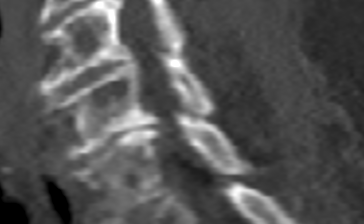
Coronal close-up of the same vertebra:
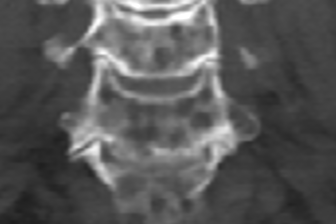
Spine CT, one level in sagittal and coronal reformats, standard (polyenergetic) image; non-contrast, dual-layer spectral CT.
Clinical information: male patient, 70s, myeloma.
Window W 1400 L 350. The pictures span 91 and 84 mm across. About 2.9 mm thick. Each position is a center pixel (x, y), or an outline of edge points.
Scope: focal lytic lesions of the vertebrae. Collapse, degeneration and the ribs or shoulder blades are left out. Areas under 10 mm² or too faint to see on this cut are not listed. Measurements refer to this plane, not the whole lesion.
Cervical and thoracic spine.
The pictures are centered on C6. Also in view: C4, C5, C7 and T1.
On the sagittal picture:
Focal osteolytic lesion, 7 mm, outline (82, 26) (90, 28) (95, 37) (93, 51) (78, 51) (73, 45) (73, 37). Focal osteolytic lesion, 10 mm, outline (120, 79) (126, 80) (126, 91) (118, 96) (112, 95) (104, 105) (98, 106) (92, 99) (96, 90).
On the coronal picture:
Focal osteolytic lesion, 5 mm, at center (109, 94). Focal osteolytic lesion, 11 mm, outline (129, 103) (153, 106) (151, 118) (158, 133) (152, 140) (137, 140) (128, 134) (134, 128) (147, 124) (143, 115) (128, 117); attenuation near 40 HU. 9 mm focal osteolytic lesion, outline (184, 98) (193, 100) (196, 112) (208, 114) (207, 125) (191, 125) (187, 116) (175, 112) (179, 101). 5 mm focal osteolytic lesion, at center (158, 202).
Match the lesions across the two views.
The lesion at center (109, 92) (sagittal) is the one at center (192, 112) (coronal): 9 mm front to back, 9 mm side to side, 7 mm tall.